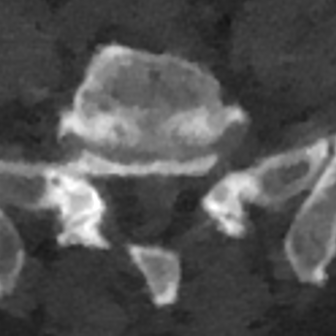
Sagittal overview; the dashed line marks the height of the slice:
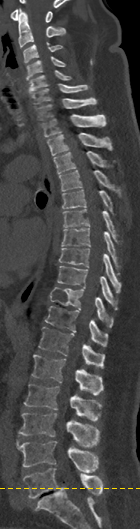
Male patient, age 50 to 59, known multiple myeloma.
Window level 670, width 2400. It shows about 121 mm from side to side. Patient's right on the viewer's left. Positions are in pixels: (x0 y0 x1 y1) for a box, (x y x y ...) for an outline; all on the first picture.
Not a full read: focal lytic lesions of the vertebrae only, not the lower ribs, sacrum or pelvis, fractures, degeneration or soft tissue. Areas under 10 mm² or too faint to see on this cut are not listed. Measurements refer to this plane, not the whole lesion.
Top picture: axial CT of the spine, zoomed in, 40 keV virtual monoenergetic image; unenhanced low-dose dual-energy scan.
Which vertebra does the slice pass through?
Level: L5.
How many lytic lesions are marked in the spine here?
Two focal lytic lesions.
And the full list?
Focal lytic lesion, 5 x 4 mm, at (149 70 159 80).
Focal lytic lesion, 8 x 5 mm, at (220 84 234 105).